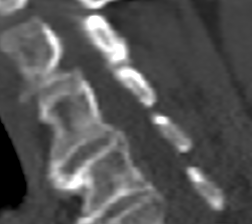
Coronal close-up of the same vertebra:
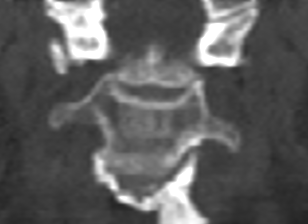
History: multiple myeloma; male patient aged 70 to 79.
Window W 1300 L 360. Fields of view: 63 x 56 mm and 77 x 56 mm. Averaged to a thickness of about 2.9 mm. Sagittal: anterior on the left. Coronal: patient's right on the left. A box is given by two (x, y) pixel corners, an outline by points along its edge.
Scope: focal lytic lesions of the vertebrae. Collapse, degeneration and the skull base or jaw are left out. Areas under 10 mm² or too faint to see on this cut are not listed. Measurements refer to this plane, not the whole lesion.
Sagittal and coronal CT close-ups of one vertebra, conventional reconstruction; low-dose technique without contrast.
Cervical spine.
The pictures are centered on C4. Also in view: C2, C3, C5 and C6.
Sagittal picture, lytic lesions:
- 9 by 4 mm lytic lesion, at (55, 98)-(72, 132).
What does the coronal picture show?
12 by 5 mm lytic lesion, outline (100, 93) (116, 102) (122, 137) (115, 136) (107, 124) (103, 107) (93, 102) (92, 99).
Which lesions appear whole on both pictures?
The lesion at (55, 98)-(72, 132) (sagittal) is the one at (92, 93)-(123, 137) (coronal): 4 mm front to back, 8 mm side to side, 11 mm tall.